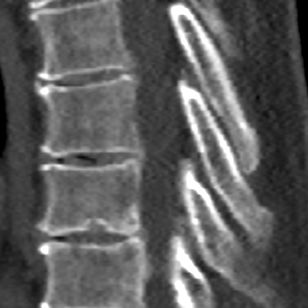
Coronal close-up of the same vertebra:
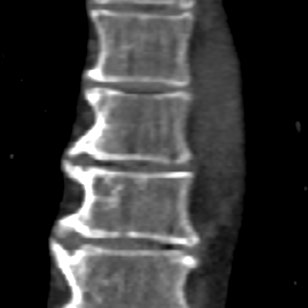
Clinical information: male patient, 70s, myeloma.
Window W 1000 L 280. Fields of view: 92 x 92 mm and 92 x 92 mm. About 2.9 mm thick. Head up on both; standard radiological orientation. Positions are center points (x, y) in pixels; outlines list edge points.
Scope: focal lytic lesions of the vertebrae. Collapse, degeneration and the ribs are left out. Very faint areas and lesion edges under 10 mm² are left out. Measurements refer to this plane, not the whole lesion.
Sagittal and coronal CT close-ups of one vertebra, conventional reconstruction; low-dose technique without contrast.
Thoracic spine.
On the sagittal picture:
No lytic lesion was outlined on this cut.
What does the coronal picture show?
No lytic lesion is recorded on this cut.